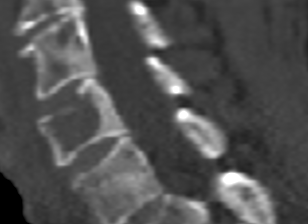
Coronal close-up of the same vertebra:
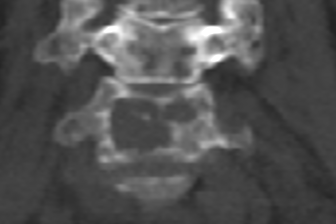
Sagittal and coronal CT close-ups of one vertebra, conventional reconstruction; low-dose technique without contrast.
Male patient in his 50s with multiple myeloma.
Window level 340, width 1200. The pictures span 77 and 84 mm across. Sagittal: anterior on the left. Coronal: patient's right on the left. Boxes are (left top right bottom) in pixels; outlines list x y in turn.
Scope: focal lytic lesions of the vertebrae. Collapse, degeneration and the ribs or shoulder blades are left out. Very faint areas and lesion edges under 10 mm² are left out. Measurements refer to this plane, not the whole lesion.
Cervical and thoracic spine.
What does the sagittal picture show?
Lytic lesion, 15 x 10 mm, outline (82 96 91 98 99 121 90 138 66 150 53 134 49 122 59 112 66 112); attenuation near 70 HU.
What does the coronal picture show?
22 x 13 mm lytic lesion, outline (118 99 136 107 143 104 164 107 189 100 196 113 189 121 172 120 164 144 144 152 122 150 111 131 111 109); attenuation near 70 HU.
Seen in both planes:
The lesion at (49 96 99 150) (sagittal) is the one at (111 99 196 152) (coronal): 13 mm front to back, 21 mm side to side, 14 mm tall.